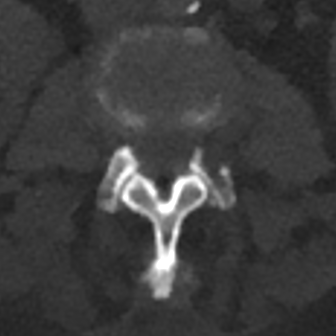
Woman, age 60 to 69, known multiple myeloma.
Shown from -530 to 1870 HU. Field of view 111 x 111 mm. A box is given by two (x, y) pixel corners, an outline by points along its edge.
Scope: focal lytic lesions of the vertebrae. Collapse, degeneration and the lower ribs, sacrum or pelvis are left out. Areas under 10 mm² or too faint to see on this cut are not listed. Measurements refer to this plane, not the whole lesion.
Spine CT, axial close-up, virtual monoenergetic reconstruction at 40 keV; non-contrast, dual-layer spectral CT.
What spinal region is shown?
The slice lies in the lumbar spine.
The slice cuts parts of L3 and L4.
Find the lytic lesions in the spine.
No lytic lesion is recorded on this cut.